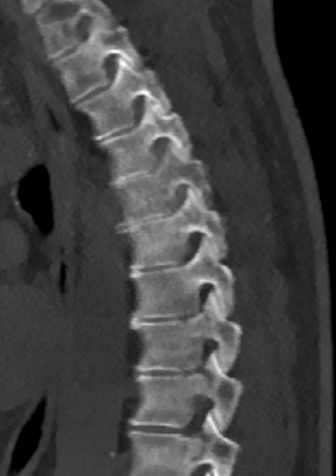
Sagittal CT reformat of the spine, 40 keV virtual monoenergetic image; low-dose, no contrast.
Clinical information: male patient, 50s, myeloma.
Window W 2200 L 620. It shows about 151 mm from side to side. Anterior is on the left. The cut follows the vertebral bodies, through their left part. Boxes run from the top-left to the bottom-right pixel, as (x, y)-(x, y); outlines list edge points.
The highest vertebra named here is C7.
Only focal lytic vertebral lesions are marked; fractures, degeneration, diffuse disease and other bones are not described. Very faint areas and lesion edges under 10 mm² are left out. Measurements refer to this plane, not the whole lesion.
Levels shown: C7 to T10.
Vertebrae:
C7: (21, 0)-(46, 12)
T1: (36, 0)-(112, 56)
T2: (55, 21)-(140, 101)
T3: (78, 59)-(170, 138)
T4: (100, 102)-(192, 181)
T5: (117, 145)-(209, 222)
T6: (127, 189)-(227, 269)
T7: (131, 239)-(233, 318)
T8: (132, 292)-(240, 370)
T9: (130, 354)-(242, 428)
T10: (130, 414)-(237, 475)
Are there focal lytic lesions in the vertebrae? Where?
- Focal lytic lesion, 13 by 8 mm, at (50, 2)-(77, 19).
- Focal lytic lesion, 8 by 6 mm, at (78, 75)-(95, 89).
- Focal lytic lesion, 8 by 5 mm, at (212, 444)-(229, 455).